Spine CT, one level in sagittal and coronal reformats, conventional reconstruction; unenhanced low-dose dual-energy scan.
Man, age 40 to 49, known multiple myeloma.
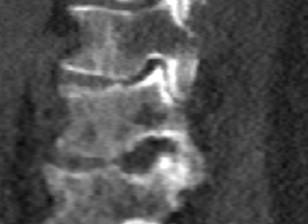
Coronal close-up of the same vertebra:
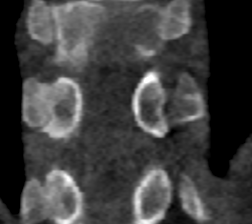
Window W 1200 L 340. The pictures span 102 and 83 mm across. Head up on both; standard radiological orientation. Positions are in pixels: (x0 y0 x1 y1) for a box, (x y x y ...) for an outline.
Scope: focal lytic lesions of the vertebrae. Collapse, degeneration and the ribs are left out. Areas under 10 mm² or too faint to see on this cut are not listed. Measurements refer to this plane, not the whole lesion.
Thoracic spine.
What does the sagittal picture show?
18 x 14 mm focal lytic lesion, at (120 12 175 54); attenuation near 60 HU. 6 x 5 mm focal lytic lesion, at (114 123 130 140). Focal lytic lesion, 11 x 7 mm, outline (145 105 154 112 165 114 165 118 151 127 135 123 135 119); attenuation near 30 HU. 6 x 4 mm focal lytic lesion, at (113 205 127 218).
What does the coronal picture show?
Focal lytic lesion, 17 x 11 mm, outline (146 10 155 14 152 27 158 38 154 45 139 44 135 41 135 24 131 20 112 18 125 12); attenuation near 50 HU. 6 x 4 mm focal lytic lesion, at (55 105 70 118). 8 x 5 mm focal lytic lesion, at (141 101 158 124).
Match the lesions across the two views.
The lesion at (120 12 175 54) (sagittal) is the one at (112 10 158 45) (coronal): 18 mm front to back, 15 mm side to side, 14 mm tall.
The lesion at (134 105 166 127) (sagittal) is the one at (141 101 158 124) (coronal): 11 mm front to back, 6 mm side to side, 8 mm tall.